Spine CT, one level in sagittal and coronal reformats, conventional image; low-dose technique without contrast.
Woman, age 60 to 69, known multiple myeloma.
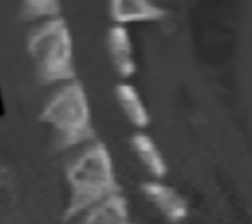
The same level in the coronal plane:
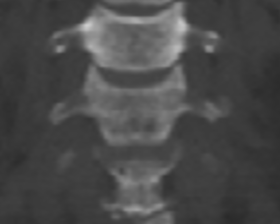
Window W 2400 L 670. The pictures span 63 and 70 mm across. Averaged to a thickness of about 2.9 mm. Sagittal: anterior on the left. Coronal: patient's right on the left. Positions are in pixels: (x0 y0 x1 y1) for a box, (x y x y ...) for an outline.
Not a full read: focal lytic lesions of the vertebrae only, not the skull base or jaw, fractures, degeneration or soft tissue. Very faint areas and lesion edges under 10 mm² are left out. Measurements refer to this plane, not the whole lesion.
Cervical spine.
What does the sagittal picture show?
No lytic lesion was outlined on this cut.
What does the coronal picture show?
No lytic lesion was outlined on this cut.